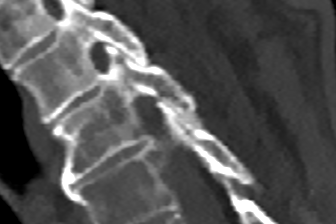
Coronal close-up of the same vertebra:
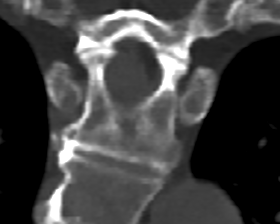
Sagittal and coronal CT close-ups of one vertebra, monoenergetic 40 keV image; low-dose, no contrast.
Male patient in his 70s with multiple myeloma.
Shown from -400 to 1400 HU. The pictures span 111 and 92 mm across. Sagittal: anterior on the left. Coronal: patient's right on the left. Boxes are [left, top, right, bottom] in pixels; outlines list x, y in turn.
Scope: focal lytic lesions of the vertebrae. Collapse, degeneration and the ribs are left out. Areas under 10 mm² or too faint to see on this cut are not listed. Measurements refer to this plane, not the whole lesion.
The pictures show the thoracic spine.
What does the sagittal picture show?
Focal lytic lesion, partly visible, at [0, 16, 10, 30]. 0.8 x 0.5 cm focal lytic lesion, at [109, 101, 126, 123].
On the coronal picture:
1.0 x 0.5 cm focal lytic lesion, outline [98, 101, 105, 107, 102, 122, 95, 123, 92, 128, 86, 128, 85, 123, 91, 113, 97, 109].
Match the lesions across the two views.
Sagittal [109, 101, 126, 123] matches coronal [85, 101, 105, 128]; AP 6 mm, transverse 7 mm, craniocaudal 9 mm.